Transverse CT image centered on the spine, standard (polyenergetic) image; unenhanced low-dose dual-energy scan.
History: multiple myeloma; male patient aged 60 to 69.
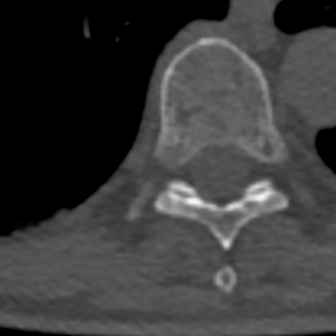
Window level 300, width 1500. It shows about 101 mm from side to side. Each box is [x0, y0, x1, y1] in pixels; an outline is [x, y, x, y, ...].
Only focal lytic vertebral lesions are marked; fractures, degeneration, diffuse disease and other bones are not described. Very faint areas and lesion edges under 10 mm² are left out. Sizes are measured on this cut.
The slice lies in the thoracic spine.
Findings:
8 x 6 mm lytic lesion, outline [179, 143, 183, 144, 183, 157, 176, 164, 169, 164, 165, 160, 165, 147]. 8 x 5 mm lytic lesion, at [178, 107, 199, 124]. 9 x 5 mm lytic lesion, outline [188, 55, 201, 57, 199, 66, 191, 72, 192, 76, 185, 79, 181, 72, 181, 63]. Lytic lesion, 4 x 3 mm, at [233, 71, 242, 85].
In all, four lytic lesions on this image.